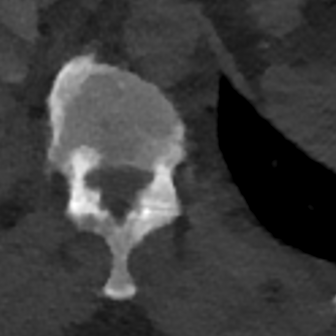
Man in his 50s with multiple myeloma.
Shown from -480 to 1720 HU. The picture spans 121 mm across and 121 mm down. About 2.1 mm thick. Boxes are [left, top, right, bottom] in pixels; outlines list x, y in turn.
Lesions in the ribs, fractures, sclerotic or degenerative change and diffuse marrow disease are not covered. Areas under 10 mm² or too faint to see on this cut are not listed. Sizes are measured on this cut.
Spine CT, axial close-up, virtual monoenergetic reconstruction at 40 keV; non-contrast, dual-layer spectral CT.
Thoracic spine.
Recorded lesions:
No lytic lesion was outlined on this cut.